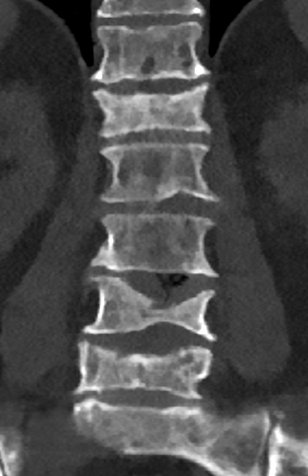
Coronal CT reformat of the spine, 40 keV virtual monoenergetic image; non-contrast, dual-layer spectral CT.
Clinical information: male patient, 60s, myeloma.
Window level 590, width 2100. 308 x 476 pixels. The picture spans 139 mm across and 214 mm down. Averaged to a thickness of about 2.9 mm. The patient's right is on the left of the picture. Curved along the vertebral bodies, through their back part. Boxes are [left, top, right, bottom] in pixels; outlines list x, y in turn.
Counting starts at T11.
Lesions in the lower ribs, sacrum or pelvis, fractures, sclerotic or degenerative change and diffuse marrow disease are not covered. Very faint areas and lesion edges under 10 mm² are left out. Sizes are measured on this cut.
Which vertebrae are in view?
Levels shown: T11 to L5.
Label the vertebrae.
T11: [98, 0, 203, 16]; T12: [92, 22, 207, 83]; L1: [93, 85, 209, 136]; L2: [102, 144, 215, 201]; L3: [92, 214, 216, 275]; L4: [83, 276, 214, 339]; L5: [76, 342, 212, 398]
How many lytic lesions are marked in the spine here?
Four osteolytic lesions.
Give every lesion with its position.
- 8 by 5 mm osteolytic lesion, at [141, 57, 154, 72].
- 10 by 6 mm osteolytic lesion, at [178, 45, 192, 65].
- 20 by 10 mm osteolytic lesion, in 2 parts (size of the first), outline [142, 222, 156, 222, 158, 225, 157, 233, 162, 242, 166, 245, 166, 252, 163, 251, 158, 256, 157, 263, 154, 259, 150, 266, 148, 248, 152, 246, 152, 236, 149, 233, 139, 233] and outline [187, 219, 190, 220, 191, 229, 193, 228, 194, 221, 196, 227, 196, 246, 191, 246, 187, 249, 185, 247, 183, 250, 178, 241, 178, 237, 181, 236, 184, 241, 186, 241, 187, 231, 183, 222].
- 13 by 7 mm osteolytic lesion, outline [113, 299, 116, 300, 116, 308, 110, 312, 118, 314, 118, 320, 116, 324, 111, 327, 105, 325, 104, 306, 107, 301].